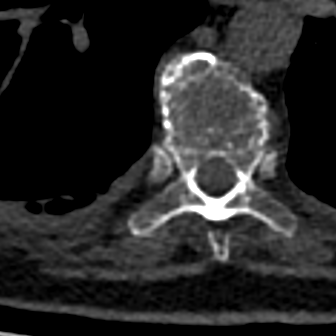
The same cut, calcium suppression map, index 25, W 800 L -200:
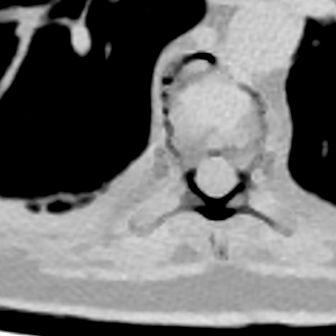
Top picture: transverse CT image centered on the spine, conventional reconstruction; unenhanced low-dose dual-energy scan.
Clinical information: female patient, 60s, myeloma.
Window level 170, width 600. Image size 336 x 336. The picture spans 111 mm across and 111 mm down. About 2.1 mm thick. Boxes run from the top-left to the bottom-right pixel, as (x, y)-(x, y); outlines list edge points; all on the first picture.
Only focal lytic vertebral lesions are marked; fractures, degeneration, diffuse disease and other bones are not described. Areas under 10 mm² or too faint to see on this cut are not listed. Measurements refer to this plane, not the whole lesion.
Region: thoracic spine.
The slice cuts parts of T6 and T7.
T7 lies at (131, 54)-(296, 233).
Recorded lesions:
- 25 x 20 mm osteolytic lesion, outline (198, 62) (206, 62) (223, 85) (235, 88) (247, 97) (247, 109) (227, 132) (217, 124) (210, 124) (197, 132) (191, 127) (185, 103) (178, 99) (191, 83) (202, 81) (201, 76) (191, 74) (191, 69).
- 6 x 4 mm osteolytic lesion, in 2 parts (size of the first), (237, 151)-(253, 167) and (231, 134)-(247, 144).